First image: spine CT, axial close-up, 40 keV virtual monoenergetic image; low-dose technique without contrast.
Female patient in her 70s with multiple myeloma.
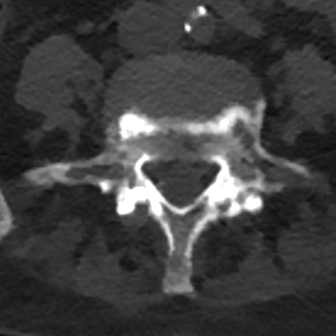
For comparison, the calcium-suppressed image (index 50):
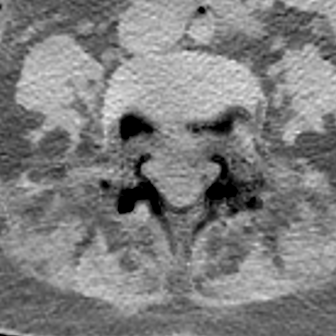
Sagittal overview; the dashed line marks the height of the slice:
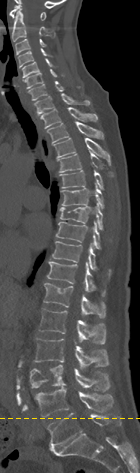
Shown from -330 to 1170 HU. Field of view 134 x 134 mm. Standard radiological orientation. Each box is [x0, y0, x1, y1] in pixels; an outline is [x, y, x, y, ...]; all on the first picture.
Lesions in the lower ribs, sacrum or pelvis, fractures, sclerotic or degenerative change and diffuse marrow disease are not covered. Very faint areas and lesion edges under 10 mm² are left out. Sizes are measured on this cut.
The slice passes through L5.
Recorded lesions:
13 mm osteolytic lesion, in 2 parts (size of the first), [256, 154, 274, 181] and [243, 132, 254, 155].
Summary: one osteolytic lesion.